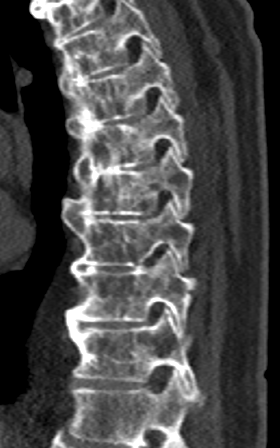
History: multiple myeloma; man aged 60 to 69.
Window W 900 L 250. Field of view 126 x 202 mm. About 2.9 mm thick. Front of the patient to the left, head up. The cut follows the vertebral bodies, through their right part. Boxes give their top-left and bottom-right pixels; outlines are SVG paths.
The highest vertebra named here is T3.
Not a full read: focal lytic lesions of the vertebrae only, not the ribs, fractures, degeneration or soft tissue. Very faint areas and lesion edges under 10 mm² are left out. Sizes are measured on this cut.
Sagittal CT reformat of the spine, 80 keV virtual monoenergetic image; low-dose technique without contrast.
Levels shown: T3 to L1.
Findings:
Focal osteolytic lesion, 12 x 5 mm, at x1=60 y1=6 x2=70 y2=33. 7 x 4 mm focal osteolytic lesion, seen as 2 separate areas, of which the first was measured, x1=77 y1=59 x2=87 y2=71 and x1=67 y1=43 x2=72 y2=54. 4 x 3 mm focal osteolytic lesion, at x1=101 y1=50 x2=108 y2=57. Focal osteolytic lesion, 9 x 6 mm, at x1=93 y1=143 x2=107 y2=161. 15 x 12 mm focal osteolytic lesion, outline M99 179H101L107 187L117 188L118 191L115 198L105 197L103 199L106 203L114 201L116 203L114 209H95L96 201L91 198V189L97 185Z. 4 x 3 mm focal osteolytic lesion, at x1=141 y1=201 x2=148 y2=209. 12 x 8 mm focal osteolytic lesion, outline M104 224H109L113 238H104L100 243L93 245L88 236L90 232L93 231L102 234L103 231L101 226Z. Focal osteolytic lesion, 8 x 5 mm, at x1=99 y1=338 x2=115 y2=353. 12 x 7 mm focal osteolytic lesion, at x1=156 y1=334 x2=175 y2=357.
Total: nine focal osteolytic lesions. Largest: 15 x 12 mm.